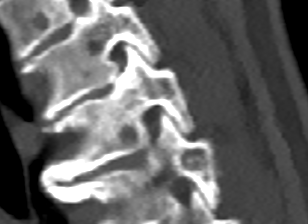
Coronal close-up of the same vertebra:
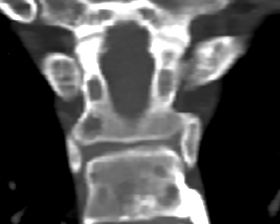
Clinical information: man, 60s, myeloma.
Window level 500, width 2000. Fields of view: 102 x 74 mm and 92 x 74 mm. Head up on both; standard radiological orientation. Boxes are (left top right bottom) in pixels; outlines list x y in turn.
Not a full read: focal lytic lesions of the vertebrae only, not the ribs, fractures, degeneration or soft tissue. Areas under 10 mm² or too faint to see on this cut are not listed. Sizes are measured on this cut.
Two enlarged CT reformats of a vertebra, sagittal then coronal, monoenergetic 40 keV image; low-dose technique without contrast.
The pictures show the thoracic spine.
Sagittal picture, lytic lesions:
| Finding | Size | Location |
|---|---|---|
| focal lytic lesion | 7 by 5 mm | (87 40 105 55) |
| focal lytic lesion | 6 by 6 mm | (119 125 136 142) |
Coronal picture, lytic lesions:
| Label | Size on this cut | Position |
|---|---|---|
| focal lytic lesion | 7 by 6 mm | (84 115 101 133) |
| focal lytic lesion | 4 by 3 mm | (167 186 177 197) |
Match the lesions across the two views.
Sagittal (119 125 136 142) matches coronal (84 115 101 133); AP 6 mm, transverse 6 mm, craniocaudal 6 mm.